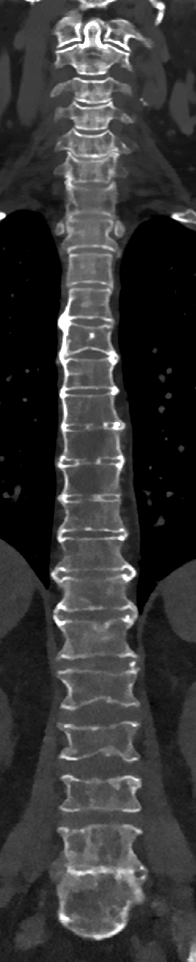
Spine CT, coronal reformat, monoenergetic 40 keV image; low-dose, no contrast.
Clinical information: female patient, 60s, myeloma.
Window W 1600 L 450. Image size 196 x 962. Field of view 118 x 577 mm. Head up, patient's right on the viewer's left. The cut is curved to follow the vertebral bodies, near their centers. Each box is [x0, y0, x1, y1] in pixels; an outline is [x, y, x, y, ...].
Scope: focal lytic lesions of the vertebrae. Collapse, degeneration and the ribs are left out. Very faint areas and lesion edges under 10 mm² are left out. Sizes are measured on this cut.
Vertebrae in view: C1 to L5.
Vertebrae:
C1: [53, 17, 152, 50]; C2: [55, 20, 130, 74]; C3: [52, 77, 131, 102]; C4: [55, 101, 134, 129]; C5: [55, 129, 131, 156]; C6: [62, 152, 118, 183]; C7: [64, 180, 117, 215]; T1: [63, 214, 115, 249]; T2: [67, 254, 112, 285]; T3: [60, 288, 112, 320]; T4: [60, 322, 115, 356]; T5: [61, 357, 117, 392]; T6: [60, 392, 123, 429]; T7: [61, 427, 122, 461]; T8: [59, 462, 120, 498]; T9: [58, 500, 123, 534]; T10: [54, 536, 132, 572]; T11: [53, 571, 134, 611]; T12: [53, 617, 134, 658]; L1: [57, 669, 138, 709]; L2: [61, 722, 137, 761]; L3: [60, 776, 141, 811]; L4: [58, 825, 142, 872]; L5: [56, 870, 139, 929]
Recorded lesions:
Osteolytic lesion, 5 mm, at [88, 55, 96, 58].
Osteolytic lesion, 7 mm, at [74, 80, 79, 91].
Osteolytic lesion, 7 mm, at [104, 81, 112, 88].
Osteolytic lesion, 12 mm, at [69, 159, 79, 178].
Osteolytic lesion, 6 mm, at [102, 166, 107, 176].
Osteolytic lesion, 6 mm, at [104, 200, 111, 208].
Osteolytic lesion, 12 mm, at [70, 298, 82, 314].
Osteolytic lesion, 11 mm, seen as 2 separate areas, of which the first was measured, [90, 332, 107, 348] and [80, 330, 87, 345].
Osteolytic lesion, 6 mm, seen as 2 separate areas, of which the first was measured, [80, 375, 87, 384] and [69, 376, 73, 384].
Osteolytic lesion, 24 mm, seen as 2 separate areas, of which the first was measured, outline [93, 430, 101, 430, 105, 434, 104, 444, 101, 446, 100, 454, 92, 459, 85, 456, 82, 458, 77, 457, 69, 449, 69, 441, 79, 433] and [69, 465, 99, 494].
Osteolytic lesion, 20 mm, at [69, 501, 101, 523].
Osteolytic lesion, 10 mm, at [64, 540, 79, 554].
Osteolytic lesion, 10 mm, at [121, 782, 128, 798].
Osteolytic lesion, 12 mm, at [68, 834, 85, 852].
Osteolytic lesion, 9 mm, at [115, 843, 120, 857].